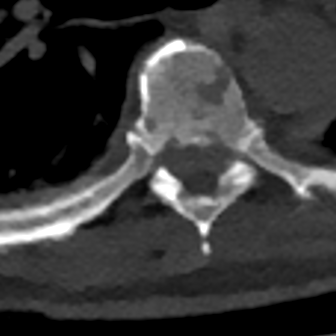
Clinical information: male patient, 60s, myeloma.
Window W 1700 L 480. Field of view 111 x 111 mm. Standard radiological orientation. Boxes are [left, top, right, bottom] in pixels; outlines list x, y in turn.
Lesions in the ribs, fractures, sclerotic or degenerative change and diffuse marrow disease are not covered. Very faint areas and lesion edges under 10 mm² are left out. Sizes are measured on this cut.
Spine CT, axial close-up, virtual monoenergetic reconstruction at 40 keV; non-contrast, dual-layer spectral CT.
Region: thoracic spine.
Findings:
5 x 4 mm focal lytic lesion, at [144, 117, 155, 130].
12 x 10 mm focal lytic lesion, at [197, 68, 229, 104].